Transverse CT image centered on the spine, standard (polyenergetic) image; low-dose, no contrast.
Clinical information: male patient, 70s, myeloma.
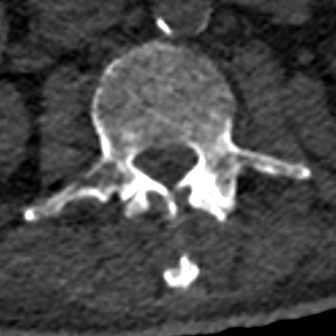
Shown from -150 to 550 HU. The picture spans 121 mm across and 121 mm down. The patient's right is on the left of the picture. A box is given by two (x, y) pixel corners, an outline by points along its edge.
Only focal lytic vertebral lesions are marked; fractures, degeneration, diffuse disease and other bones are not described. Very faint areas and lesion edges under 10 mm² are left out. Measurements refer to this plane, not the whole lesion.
The slice lies in the lumbar spine.
The slice cuts parts of L2 and L3.
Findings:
| Label | Size on this cut | Position |
|---|---|---|
| lytic lesion | 1.0 x 0.6 cm | (99, 101)-(122, 118) |